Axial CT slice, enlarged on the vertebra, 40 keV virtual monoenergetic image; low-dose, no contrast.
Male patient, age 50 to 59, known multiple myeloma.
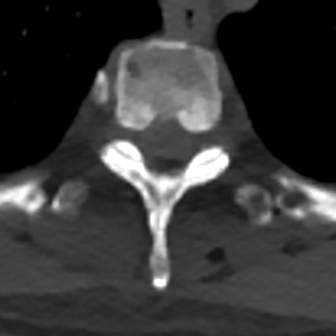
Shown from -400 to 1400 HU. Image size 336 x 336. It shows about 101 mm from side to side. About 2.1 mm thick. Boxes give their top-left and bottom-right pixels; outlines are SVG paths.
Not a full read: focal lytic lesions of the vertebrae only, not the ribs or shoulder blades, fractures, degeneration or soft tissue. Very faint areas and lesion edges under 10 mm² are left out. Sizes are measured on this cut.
The slice lies in the thoracic spine.
The vertebra's cross-section is at x1=101 y1=40 x2=227 y2=285.
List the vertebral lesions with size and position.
Focal osteolytic lesion, 0.5 x 0.3 cm, at x1=127 y1=62 x2=139 y2=77.